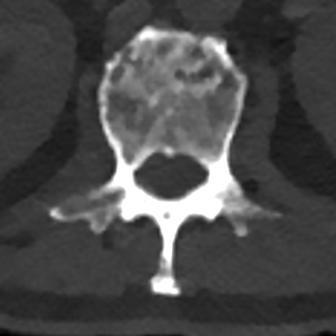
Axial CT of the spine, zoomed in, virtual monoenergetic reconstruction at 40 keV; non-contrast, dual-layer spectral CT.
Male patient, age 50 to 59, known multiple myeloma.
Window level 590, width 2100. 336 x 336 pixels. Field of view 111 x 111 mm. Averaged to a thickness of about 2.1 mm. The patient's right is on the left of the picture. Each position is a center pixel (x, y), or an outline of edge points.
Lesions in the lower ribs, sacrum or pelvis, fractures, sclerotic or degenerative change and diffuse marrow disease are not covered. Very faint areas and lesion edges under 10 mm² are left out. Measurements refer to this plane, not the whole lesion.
The slice lies in the lumbar spine.
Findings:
Focal lytic lesion, 17 x 8 mm, outline (114, 93) (138, 102) (133, 114) (133, 121) (136, 124) (140, 124) (145, 115) (153, 116) (153, 122) (147, 131) (131, 129) (126, 125) (125, 116) (111, 107) (109, 96).
Focal lytic lesion, 10 x 5 mm, seen as 2 separate areas, of which the first was measured, center (131, 62) and center (116, 74).
Focal lytic lesion, 5 x 3 mm, at center (207, 71).
Focal lytic lesion, 8 x 4 mm, at center (216, 110).
Focal lytic lesion, 7 x 5 mm, at center (226, 81).